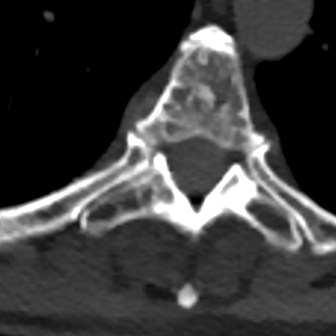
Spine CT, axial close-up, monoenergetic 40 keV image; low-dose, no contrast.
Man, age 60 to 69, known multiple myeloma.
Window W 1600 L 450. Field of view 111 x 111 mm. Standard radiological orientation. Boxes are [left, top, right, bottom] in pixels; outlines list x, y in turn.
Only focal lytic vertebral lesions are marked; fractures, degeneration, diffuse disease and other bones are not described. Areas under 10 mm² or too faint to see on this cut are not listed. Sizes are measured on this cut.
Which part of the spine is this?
The slice lies in the thoracic spine.
The slice cuts parts of T3, T4 and T5.
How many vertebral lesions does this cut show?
Three lytic lesions.
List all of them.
- Lytic lesion, 10 by 5 mm, at [166, 89, 189, 108].
- Lytic lesion, 4 by 4 mm, at [166, 121, 177, 132].
- Lytic lesion, 20 by 9 mm, outline [211, 54, 217, 56, 217, 78, 219, 80, 230, 78, 230, 83, 239, 96, 238, 108, 235, 108, 229, 100, 219, 107, 214, 105, 216, 95, 213, 89, 202, 81, 204, 72, 199, 69, 199, 66, 207, 63].